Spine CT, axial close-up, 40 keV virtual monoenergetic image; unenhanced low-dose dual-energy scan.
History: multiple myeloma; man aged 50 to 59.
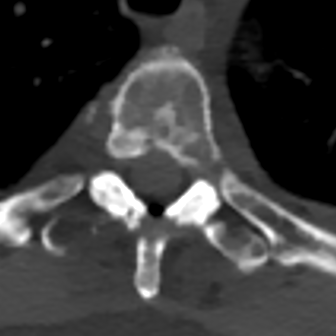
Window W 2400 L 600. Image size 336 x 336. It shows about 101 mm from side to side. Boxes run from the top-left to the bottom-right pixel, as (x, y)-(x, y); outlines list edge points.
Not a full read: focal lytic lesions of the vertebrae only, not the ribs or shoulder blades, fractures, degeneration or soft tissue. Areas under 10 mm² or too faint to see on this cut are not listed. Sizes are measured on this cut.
The slice lies in the thoracic spine.
Lesions:
Focal osteolytic lesion, 19 x 13 mm, in 2 parts (size of the first), (125, 82)-(174, 128) and outline (189, 82) (196, 83) (203, 109) (203, 137) (209, 143) (209, 159) (205, 163) (185, 153) (185, 147) (194, 144) (200, 138) (200, 133) (188, 125) (175, 123) (175, 107) (185, 98) (185, 86).
Total: one focal osteolytic lesion.